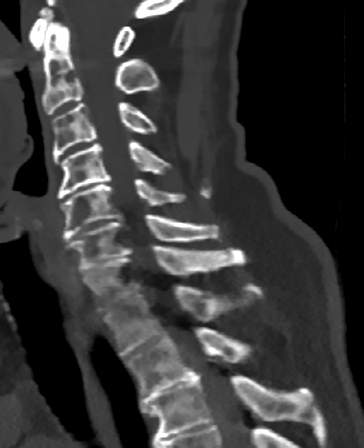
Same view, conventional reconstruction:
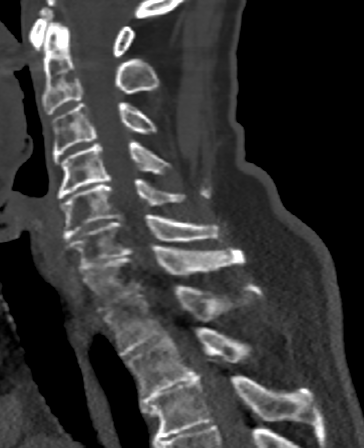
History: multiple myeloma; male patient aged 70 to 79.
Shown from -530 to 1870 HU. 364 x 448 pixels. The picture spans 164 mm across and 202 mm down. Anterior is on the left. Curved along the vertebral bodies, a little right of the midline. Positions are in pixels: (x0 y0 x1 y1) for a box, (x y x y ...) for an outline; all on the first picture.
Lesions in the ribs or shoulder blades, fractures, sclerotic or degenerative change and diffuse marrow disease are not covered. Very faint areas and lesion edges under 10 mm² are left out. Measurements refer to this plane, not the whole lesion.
First image: sagittal reconstruction of a spine CT, monoenergetic 40 keV image; unenhanced low-dose dual-energy scan.
Vertebrae in view: C1 to T4.
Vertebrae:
C1: (29 10 134 56); C2: (42 24 158 114); C3: (53 103 156 160); C4: (59 142 169 197); C5: (61 179 184 238); C6: (70 214 219 270); C7: (83 244 245 310); T1: (105 284 262 355); T2: (127 327 249 403); T3: (145 375 325 445); T4: (157 426 299 447)
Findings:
[{"label": "focal lytic lesion", "size": "11 by 3 mm", "location": "seen as 2 separate areas, of which the first was measured, (51 60 58 83) and (66 71 76 81)"},
{"label": "focal lytic lesion", "size": "6 by 3 mm", "location": "seen as 2 separate areas, of which the first was measured, (74 156 84 164) and (77 171 84 180)"},
{"label": "focal lytic lesion", "size": "16 by 8 mm", "location": "outline (79 196 86 199 91 210 79 226 71 228 72 208)"},
{"label": "focal lytic lesion", "size": "11 by 6 mm", "location": "(85 235 98 256)"},
{"label": "focal lytic lesion", "size": "4 by 3 mm", "location": "(108 290 115 298)"},
{"label": "focal lytic lesion", "size": "9 by 5 mm", "location": "(120 263 130 283)"},
{"label": "focal lytic lesion", "size": "8 by 4 mm", "location": "(122 306 138 314)"},
{"label": "focal lytic lesion", "size": "8 by 6 mm", "location": "(146 373 160 388)"},
{"label": "focal lytic lesion", "size": "5 by 3 mm", "location": "(159 396 167 405)"},
{"label": "focal lytic lesion", "size": "partly visible", "location": "(187 438 203 447)"}]